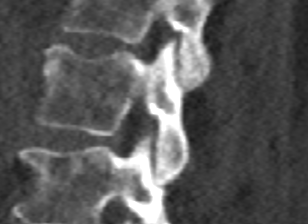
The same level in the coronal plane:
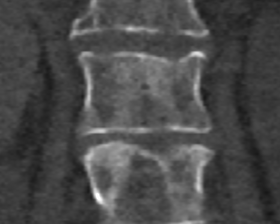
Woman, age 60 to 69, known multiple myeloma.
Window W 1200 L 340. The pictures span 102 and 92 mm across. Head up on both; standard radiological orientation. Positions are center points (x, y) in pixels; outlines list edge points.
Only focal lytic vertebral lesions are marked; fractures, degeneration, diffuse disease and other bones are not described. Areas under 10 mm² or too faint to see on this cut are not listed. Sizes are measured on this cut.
Two enlarged CT reformats of a vertebra, sagittal then coronal, conventional reconstruction; low-dose, no contrast.
The pictures show the thoracic and lumbar spine.
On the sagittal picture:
Focal osteolytic lesion, 0.8 x 0.6 cm, at center (102, 115).
Focal osteolytic lesion, 0.6 x 0.3 cm, at center (61, 162).
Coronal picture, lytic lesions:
Focal osteolytic lesion, 0.8 x 0.6 cm, at center (103, 111).
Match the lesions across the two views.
Sagittal center (102, 115) matches coronal center (103, 111); AP 8 mm, transverse 6 mm, craniocaudal 6 mm.